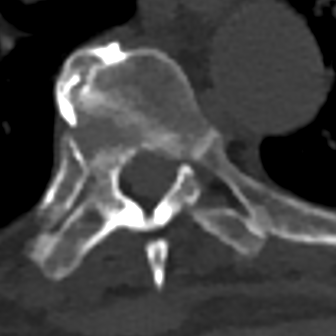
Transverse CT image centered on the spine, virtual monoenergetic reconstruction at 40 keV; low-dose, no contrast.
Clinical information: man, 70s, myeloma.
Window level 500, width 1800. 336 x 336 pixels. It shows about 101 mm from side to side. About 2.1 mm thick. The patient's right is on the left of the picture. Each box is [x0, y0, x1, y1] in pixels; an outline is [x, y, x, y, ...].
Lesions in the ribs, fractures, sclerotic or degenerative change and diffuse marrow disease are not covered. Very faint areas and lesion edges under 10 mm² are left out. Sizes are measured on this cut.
The slice lies in the thoracic spine.
Levels in the slice: T6 and T7.
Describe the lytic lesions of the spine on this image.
No focal lytic lesion is marked on this image.